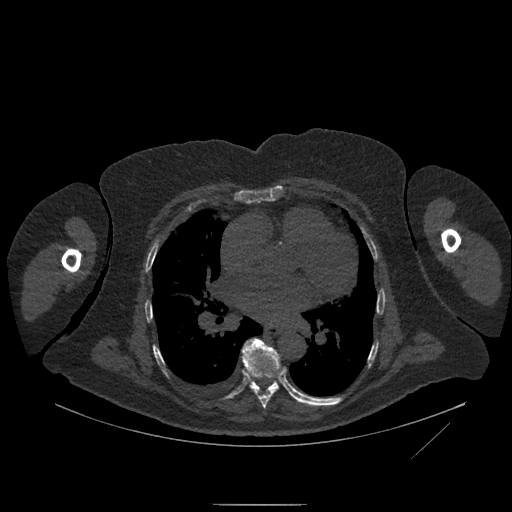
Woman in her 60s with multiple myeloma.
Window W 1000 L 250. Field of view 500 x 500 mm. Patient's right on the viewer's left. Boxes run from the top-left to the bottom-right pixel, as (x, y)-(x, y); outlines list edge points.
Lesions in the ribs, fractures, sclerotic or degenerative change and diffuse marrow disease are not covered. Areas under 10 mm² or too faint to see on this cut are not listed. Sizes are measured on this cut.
Axial CT slice of the trunk, conventional image; non-contrast, dual-layer spectral CT.
Region: thoracic spine.
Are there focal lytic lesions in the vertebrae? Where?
No lytic lesion is recorded on this cut.